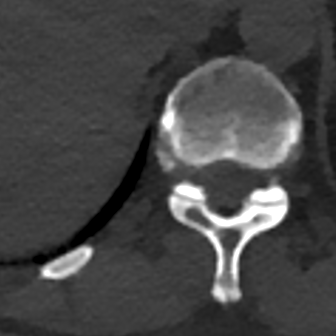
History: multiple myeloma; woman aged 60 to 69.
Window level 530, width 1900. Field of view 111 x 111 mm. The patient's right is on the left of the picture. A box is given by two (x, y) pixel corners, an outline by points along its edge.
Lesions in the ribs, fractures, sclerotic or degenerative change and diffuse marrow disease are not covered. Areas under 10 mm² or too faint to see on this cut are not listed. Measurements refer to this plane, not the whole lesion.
Spine CT, axial close-up, monoenergetic 40 keV image; unenhanced low-dose dual-energy scan.
Region: thoracic spine.
Spine lesions on this image:
No lytic lesion was outlined on this cut.